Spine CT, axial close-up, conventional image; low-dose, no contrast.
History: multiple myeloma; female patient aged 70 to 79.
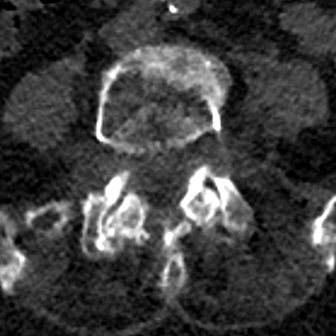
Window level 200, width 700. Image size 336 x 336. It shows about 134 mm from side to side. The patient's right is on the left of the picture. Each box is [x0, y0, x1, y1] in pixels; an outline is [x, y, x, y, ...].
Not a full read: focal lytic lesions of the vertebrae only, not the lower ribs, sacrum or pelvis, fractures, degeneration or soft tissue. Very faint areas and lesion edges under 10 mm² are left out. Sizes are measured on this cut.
The slice lies in the lumbar spine.
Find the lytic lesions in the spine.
6 x 3 mm osteolytic lesion, at [105, 120, 113, 135]. 18 x 9 mm osteolytic lesion, outline [191, 89, 195, 91, 198, 101, 205, 104, 211, 117, 210, 120, 207, 121, 200, 116, 193, 107, 189, 107, 187, 112, 186, 105, 183, 102, 173, 102, 177, 93].
Total: two osteolytic lesions. Largest: 18 x 9 mm.